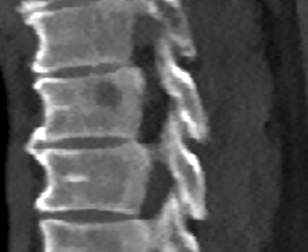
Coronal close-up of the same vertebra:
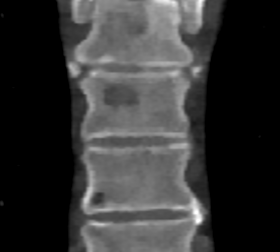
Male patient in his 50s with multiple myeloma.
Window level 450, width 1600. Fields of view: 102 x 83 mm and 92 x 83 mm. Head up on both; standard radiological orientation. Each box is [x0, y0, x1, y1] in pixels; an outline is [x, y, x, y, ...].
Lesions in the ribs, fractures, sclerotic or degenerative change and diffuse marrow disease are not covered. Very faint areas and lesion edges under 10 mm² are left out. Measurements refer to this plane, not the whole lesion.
Spine CT, one level in sagittal and coronal reformats, monoenergetic 40 keV image; non-contrast, dual-layer spectral CT.
Region: thoracic spine.
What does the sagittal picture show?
Focal lytic lesion, 10 x 7 mm, outline [102, 82, 109, 82, 115, 86, 115, 93, 118, 97, 115, 107, 96, 103, 98, 96, 96, 90].
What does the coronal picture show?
Focal lytic lesion, 13 x 8 mm, outline [107, 82, 120, 86, 126, 84, 138, 93, 136, 97, 138, 103, 132, 106, 118, 105, 116, 107, 105, 104, 104, 85].
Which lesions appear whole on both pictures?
Sagittal [96, 82, 118, 107] matches coronal [104, 82, 138, 107]; AP 7 mm, transverse 11 mm, craniocaudal 8 mm.